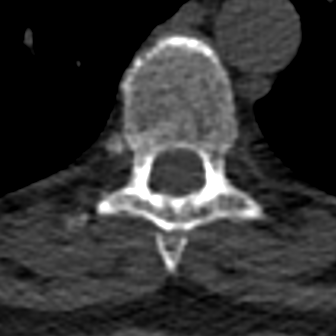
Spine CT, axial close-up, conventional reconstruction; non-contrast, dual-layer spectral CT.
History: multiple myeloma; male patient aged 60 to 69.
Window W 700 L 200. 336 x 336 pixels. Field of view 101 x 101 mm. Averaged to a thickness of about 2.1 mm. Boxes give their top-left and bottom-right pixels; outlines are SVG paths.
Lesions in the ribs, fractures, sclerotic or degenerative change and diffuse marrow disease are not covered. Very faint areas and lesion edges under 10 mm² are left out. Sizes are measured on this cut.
Thoracic spine.
Levels in the slice: T6 and T7.
Vertebra: x1=96 y1=37 x2=259 y2=231.
Findings:
| Finding | Size | Location |
|---|---|---|
| osteolytic lesion | 6 x 4 mm | x1=195 y1=119 x2=208 y2=137 |